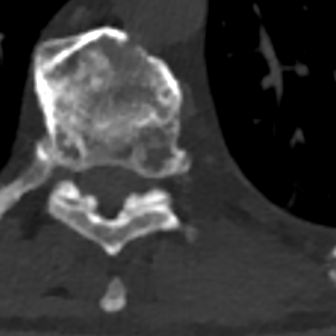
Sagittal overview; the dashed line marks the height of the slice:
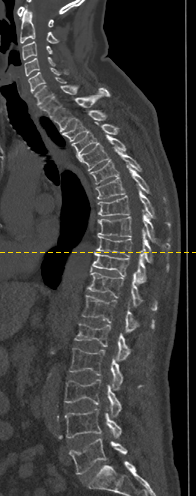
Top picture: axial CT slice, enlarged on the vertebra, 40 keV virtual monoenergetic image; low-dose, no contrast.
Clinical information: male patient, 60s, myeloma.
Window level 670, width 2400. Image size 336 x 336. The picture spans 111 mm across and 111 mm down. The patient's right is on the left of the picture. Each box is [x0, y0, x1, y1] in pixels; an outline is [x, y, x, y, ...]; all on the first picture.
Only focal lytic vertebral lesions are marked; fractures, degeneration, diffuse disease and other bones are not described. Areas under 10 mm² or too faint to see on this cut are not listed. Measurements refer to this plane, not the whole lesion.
Levels in the slice: T8, T9 and T10.
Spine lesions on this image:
10 mm lytic lesion, in 2 parts (size of the first), [144, 148, 170, 171] and [64, 148, 78, 156].